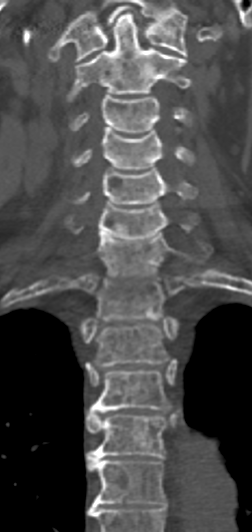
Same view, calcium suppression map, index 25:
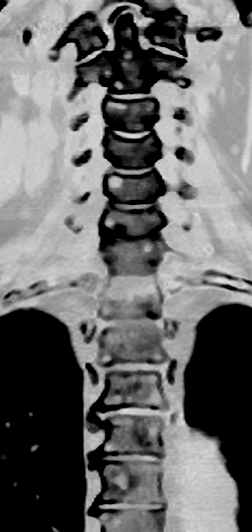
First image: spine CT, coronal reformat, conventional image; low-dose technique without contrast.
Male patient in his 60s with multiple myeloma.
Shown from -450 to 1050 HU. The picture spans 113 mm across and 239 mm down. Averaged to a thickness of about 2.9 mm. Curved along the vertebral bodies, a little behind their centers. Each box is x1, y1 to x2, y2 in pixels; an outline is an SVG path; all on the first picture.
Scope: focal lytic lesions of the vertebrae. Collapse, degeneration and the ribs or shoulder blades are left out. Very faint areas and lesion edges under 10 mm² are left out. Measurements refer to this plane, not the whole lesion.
Vertebrae in view: C1 to T6.
Findings:
- 9 mm osteolytic lesion, at x1=107 y1=102 x2=125 y2=108.
- 7 mm osteolytic lesion, at x1=109 y1=177 x2=122 y2=189.
- 6 mm osteolytic lesion, at x1=142 y1=285 x2=154 y2=293.
- 8 mm osteolytic lesion, at x1=151 y1=389 x2=160 y2=405.
- 5 mm osteolytic lesion, at x1=149 y1=426 x2=158 y2=434.